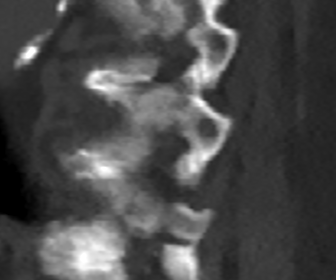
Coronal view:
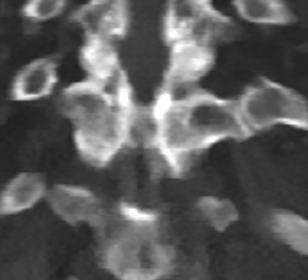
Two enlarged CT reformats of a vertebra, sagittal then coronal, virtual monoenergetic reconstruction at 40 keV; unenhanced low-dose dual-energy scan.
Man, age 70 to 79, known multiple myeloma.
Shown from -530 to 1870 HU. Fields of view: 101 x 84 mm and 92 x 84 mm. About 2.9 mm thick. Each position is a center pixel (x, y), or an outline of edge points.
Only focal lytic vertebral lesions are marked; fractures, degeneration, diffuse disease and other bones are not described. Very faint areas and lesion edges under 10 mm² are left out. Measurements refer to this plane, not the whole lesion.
Region: thoracic spine.
Centered on T10. Neighbors in view: T9, T11 and T12.
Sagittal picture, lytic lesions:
- Focal lytic lesion, 0.5 x 0.3 cm, at center (219, 42).
- Focal lytic lesion, 0.6 x 0.4 cm, at center (207, 127).
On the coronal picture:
- Focal lytic lesion, 0.6 x 0.5 cm, at center (205, 114).
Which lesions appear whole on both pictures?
The lesion at center (207, 127) (sagittal) is the one at center (205, 114) (coronal): 5 mm front to back, 6 mm side to side, 5 mm tall.